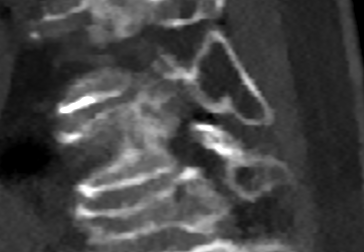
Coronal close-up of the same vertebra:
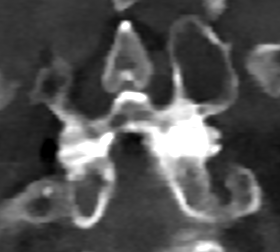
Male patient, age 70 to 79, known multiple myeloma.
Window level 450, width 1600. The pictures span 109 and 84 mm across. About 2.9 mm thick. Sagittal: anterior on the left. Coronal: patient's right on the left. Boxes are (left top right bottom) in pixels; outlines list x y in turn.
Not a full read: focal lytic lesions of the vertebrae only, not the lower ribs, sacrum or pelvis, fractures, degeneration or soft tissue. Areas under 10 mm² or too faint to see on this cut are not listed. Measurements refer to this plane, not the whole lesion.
Two enlarged CT reformats of a vertebra, sagittal then coronal, virtual monoenergetic reconstruction at 40 keV; low-dose technique without contrast.
Thoracic and lumbar spine.
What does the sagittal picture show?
- Lytic lesion, 23 mm, outline (215 50 221 51 236 70 241 85 260 106 258 113 248 117 227 93 214 98 203 89 203 66).
- Lytic lesion, 8 mm, seen as 2 separate areas, of which the first was measured, (179 197 204 215) and (174 185 186 202).
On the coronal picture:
- Lytic lesion, 16 mm, at (183 51 224 102).
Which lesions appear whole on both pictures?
The lesion at (203 50 260 117) (sagittal) is the one at (183 51 224 102) (coronal): 17 mm front to back, 12 mm side to side, 20 mm tall.